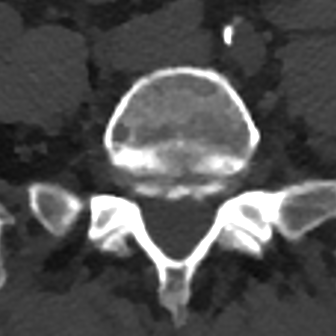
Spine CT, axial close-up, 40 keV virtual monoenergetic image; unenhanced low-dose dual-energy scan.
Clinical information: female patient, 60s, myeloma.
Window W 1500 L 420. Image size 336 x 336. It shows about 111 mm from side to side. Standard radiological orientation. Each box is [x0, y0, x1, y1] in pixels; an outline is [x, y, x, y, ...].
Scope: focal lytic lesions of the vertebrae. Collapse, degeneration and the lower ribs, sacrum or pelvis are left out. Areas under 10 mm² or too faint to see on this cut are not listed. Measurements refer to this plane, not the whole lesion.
The slice lies in the lumbar spine.
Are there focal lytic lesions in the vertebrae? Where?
- 6 x 5 mm lytic lesion, at [112, 124, 129, 140].